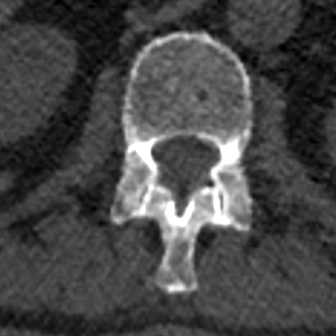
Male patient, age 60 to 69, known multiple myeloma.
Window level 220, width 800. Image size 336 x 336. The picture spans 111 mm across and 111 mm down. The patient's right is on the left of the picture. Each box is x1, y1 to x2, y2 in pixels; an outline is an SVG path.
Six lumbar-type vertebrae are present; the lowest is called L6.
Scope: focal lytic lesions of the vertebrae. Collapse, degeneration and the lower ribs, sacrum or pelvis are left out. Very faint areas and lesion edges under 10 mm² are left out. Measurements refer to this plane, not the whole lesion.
Axial CT slice, enlarged on the vertebra, conventional image; unenhanced low-dose dual-energy scan.
Lumbar spine.
The vertebra's cross-section is at x1=111 y1=31 x2=251 y2=229.
Recorded lesions:
4 x 3 mm lytic lesion, at x1=197 y1=89 x2=208 y2=99.